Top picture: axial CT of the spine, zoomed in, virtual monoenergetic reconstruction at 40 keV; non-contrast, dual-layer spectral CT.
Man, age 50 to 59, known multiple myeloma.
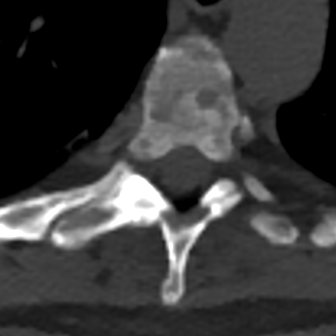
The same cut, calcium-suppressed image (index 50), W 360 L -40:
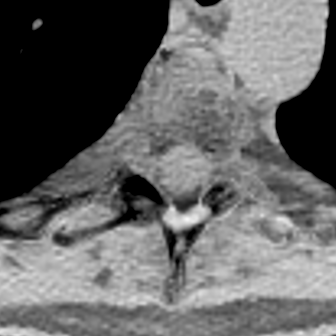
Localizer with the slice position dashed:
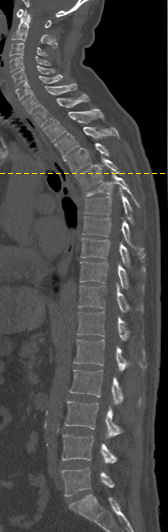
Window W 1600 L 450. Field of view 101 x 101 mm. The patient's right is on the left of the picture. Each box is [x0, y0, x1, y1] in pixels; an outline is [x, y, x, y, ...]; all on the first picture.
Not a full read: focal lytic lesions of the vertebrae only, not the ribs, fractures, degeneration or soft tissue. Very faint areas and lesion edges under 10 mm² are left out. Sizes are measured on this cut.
Levels in the slice: T5 and T6.
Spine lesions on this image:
| Label | Size on this cut | Position |
|---|---|---|
| osteolytic lesion | 7 x 6 mm | [196, 90, 217, 109] |